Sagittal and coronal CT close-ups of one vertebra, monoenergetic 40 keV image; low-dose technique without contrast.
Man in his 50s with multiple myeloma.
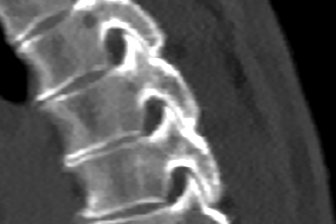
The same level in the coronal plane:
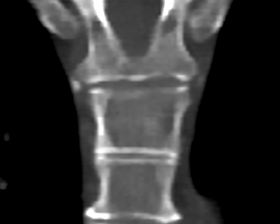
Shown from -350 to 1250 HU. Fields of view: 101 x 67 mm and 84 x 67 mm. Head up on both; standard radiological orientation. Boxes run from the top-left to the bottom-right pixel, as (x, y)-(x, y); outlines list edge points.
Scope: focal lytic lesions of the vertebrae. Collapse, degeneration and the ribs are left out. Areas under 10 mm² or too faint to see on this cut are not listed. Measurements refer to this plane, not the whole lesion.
Region: thoracic spine.
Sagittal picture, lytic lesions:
6 mm focal osteolytic lesion, at (83, 11)-(99, 27). Focal osteolytic lesion, 7 mm, outline (86, 105) (93, 105) (92, 109) (96, 113) (94, 118) (97, 124) (94, 127) (86, 127) (80, 117) (80, 107).
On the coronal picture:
8 mm focal osteolytic lesion, at (161, 15)-(176, 36). 7 mm focal osteolytic lesion, at (162, 109)-(173, 132).
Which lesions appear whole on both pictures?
The lesion at (83, 11)-(99, 27) (sagittal) is the one at (161, 15)-(176, 36) (coronal): 5 mm front to back, 5 mm side to side, 6 mm tall.
Sagittal (80, 105)-(97, 128) matches coronal (162, 109)-(173, 132); AP 5 mm, transverse 3 mm, craniocaudal 7 mm.